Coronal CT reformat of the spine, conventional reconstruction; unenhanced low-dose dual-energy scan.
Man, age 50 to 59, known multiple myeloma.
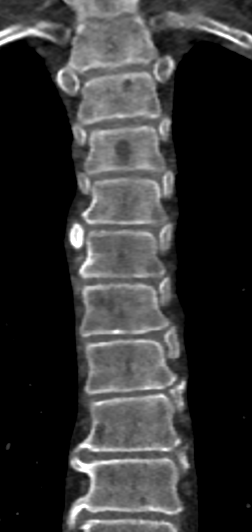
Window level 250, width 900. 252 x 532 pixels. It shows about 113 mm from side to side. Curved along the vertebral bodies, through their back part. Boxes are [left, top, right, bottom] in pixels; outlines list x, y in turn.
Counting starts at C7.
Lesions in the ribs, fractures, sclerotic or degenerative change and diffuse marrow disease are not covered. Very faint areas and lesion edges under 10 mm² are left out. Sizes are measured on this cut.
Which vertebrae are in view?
The image shows C7 to T10.
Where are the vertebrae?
C7: [64, 0, 138, 17]; T1: [69, 12, 156, 70]; T2: [77, 72, 159, 123]; T3: [84, 126, 163, 173]; T4: [82, 179, 165, 224]; T5: [80, 231, 163, 277]; T6: [81, 284, 167, 336]; T7: [86, 340, 175, 392]; T8: [80, 394, 180, 450]; T9: [69, 458, 182, 521]; T10: [82, 520, 176, 531]
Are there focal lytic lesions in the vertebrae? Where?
- Focal lytic lesion, 5 x 4 mm, at [122, 80, 131, 91].
- Focal lytic lesion, 10 x 8 mm, at [114, 140, 131, 160]; attenuation near 50 HU.
- Focal lytic lesion, 5 x 4 mm, at [124, 367, 133, 375].
- Focal lytic lesion, 9 x 4 mm, at [95, 424, 104, 443].